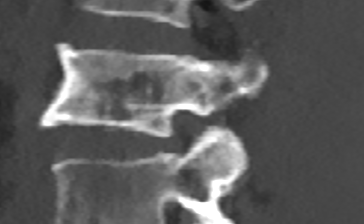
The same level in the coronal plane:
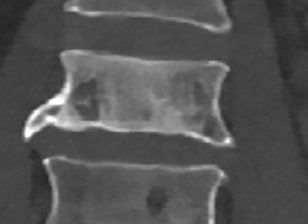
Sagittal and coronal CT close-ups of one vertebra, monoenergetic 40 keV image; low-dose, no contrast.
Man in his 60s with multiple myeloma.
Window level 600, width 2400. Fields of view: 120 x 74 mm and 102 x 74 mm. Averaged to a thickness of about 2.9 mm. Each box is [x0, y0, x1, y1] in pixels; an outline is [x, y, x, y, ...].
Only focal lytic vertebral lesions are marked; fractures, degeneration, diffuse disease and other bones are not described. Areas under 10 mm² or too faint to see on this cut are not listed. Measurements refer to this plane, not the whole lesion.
The pictures show the lumbar spine.
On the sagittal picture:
- Focal osteolytic lesion, 21 by 14 mm, outline [136, 71, 143, 71, 149, 76, 157, 76, 163, 86, 160, 101, 152, 102, 152, 86, 148, 84, 143, 98, 128, 91, 125, 92, 121, 104, 130, 112, 129, 118, 117, 119, 106, 114, 114, 99, 105, 85, 114, 79, 129, 82].
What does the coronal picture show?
Focal osteolytic lesion, 14 by 9 mm, at [70, 79, 98, 120].
Focal osteolytic lesion, 6 by 4 mm, at [203, 118, 215, 135].
Focal osteolytic lesion, 9 by 6 mm, at [147, 187, 166, 214].
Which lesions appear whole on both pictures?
The lesion at [105, 71, 163, 119] (sagittal) is the one at [70, 79, 98, 120] (coronal): 19 mm front to back, 9 mm side to side, 16 mm tall.